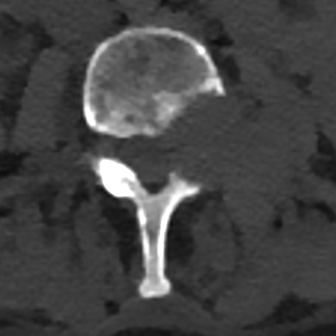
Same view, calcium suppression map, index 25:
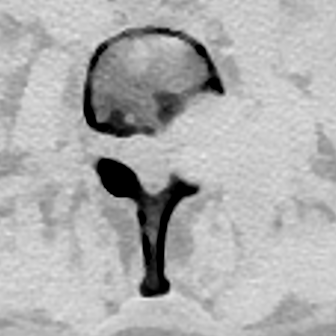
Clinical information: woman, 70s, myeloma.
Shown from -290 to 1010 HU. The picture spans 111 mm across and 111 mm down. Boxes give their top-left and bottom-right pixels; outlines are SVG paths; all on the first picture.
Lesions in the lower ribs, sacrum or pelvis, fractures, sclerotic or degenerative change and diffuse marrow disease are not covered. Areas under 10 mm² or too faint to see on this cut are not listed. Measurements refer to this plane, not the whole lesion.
First image: transverse CT image centered on the spine, virtual monoenergetic reconstruction at 40 keV; non-contrast, dual-layer spectral CT.
Region: lumbar spine.
Vertebra: x1=84 y1=28 x2=222 y2=296.
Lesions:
- 12 x 8 mm osteolytic lesion, at x1=125 y1=40 x2=148 y2=74.